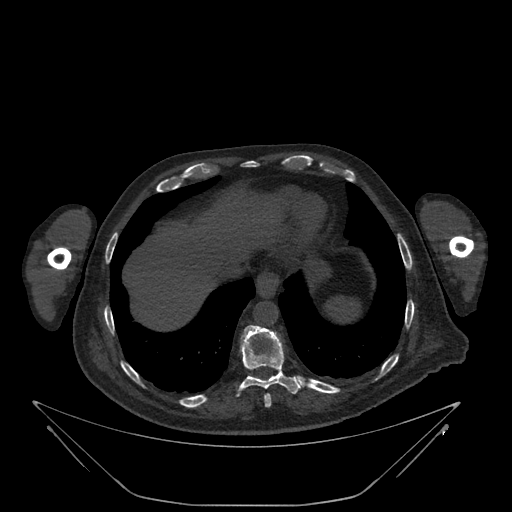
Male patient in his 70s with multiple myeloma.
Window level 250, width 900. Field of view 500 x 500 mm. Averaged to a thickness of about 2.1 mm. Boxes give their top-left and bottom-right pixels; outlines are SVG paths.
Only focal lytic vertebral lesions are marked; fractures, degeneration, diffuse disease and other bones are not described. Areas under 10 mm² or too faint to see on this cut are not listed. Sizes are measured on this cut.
CT, axial slice, full field of view, conventional reconstruction; low-dose technique without contrast.
Region: thoracic spine.
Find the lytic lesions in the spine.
2.5 x 2.0 cm focal lytic lesion, outline M255 334H260L261 337L270 339L272 341V347L270 351L268 350L264 353L254 354L253 347L250 344V342L252 341L250 337Z.
In all, one focal lytic lesion on this image.